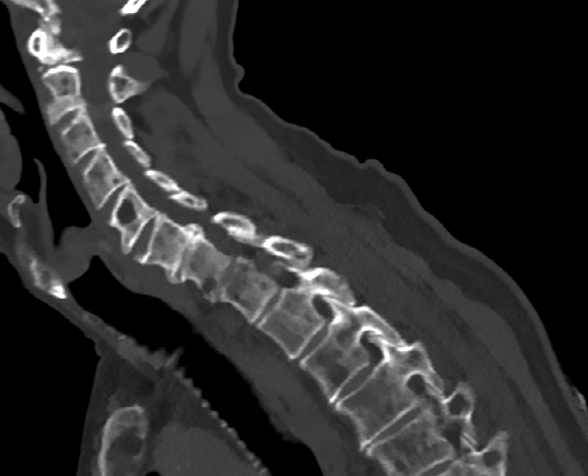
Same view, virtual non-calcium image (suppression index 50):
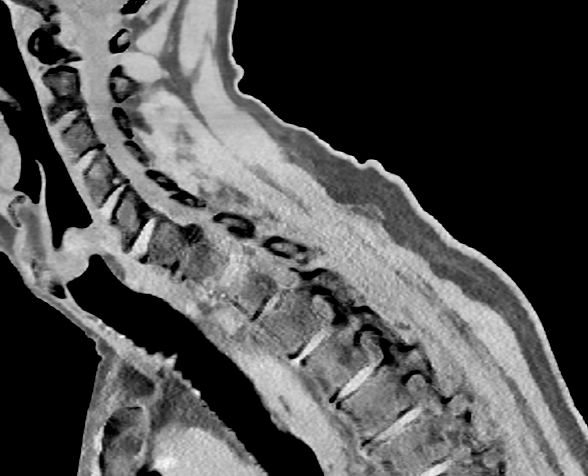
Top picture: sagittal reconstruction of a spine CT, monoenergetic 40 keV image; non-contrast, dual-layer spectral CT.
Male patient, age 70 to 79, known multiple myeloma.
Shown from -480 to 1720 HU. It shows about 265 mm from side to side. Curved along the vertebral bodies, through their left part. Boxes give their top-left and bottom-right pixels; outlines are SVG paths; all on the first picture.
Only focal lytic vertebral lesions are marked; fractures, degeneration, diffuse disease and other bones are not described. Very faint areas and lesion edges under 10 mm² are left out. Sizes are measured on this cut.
Vertebrae in view: C1 to T6.
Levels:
C1: x1=28 y1=24 x2=131 y2=63
C2: x1=43 y1=65 x2=144 y2=123
C3: x1=61 y1=107 x2=133 y2=163
C4: x1=82 y1=141 x2=150 y2=206
C5: x1=109 y1=170 x2=180 y2=252
C6: x1=139 y1=191 x2=207 y2=282
C7: x1=179 y1=213 x2=256 y2=300
T1: x1=221 y1=237 x2=311 y2=322
T2: x1=258 y1=267 x2=354 y2=359
T3: x1=299 y1=297 x2=404 y2=402
T4: x1=334 y1=335 x2=442 y2=446
T5: x1=367 y1=386 x2=476 y2=475
T6: x1=438 y1=434 x2=506 y2=475
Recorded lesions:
Focal lytic lesion, 6 x 4 mm, at x1=89 y1=167 x2=101 y2=176. Focal lytic lesion, 11 x 8 mm, at x1=117 y1=199 x2=133 y2=223. 4 x 3 mm focal lytic lesion, at x1=156 y1=237 x2=164 y2=244. Focal lytic lesion, 8 x 6 mm, at x1=202 y1=276 x2=215 y2=293. Focal lytic lesion, 10 x 4 mm, at x1=230 y1=291 x2=248 y2=305. 18 x 12 mm focal lytic lesion, at x1=317 y1=350 x2=348 y2=386. 11 x 10 mm focal lytic lesion, at x1=345 y1=393 x2=368 y2=415. 12 x 9 mm focal lytic lesion, seen as 2 separate areas, of which the first was measured, x1=393 y1=436 x2=415 y2=456 and x1=394 y1=458 x2=405 y2=471. Focal lytic lesion, partly visible, at x1=452 y1=467 x2=459 y2=475.
In all, nine focal lytic lesions on this image.